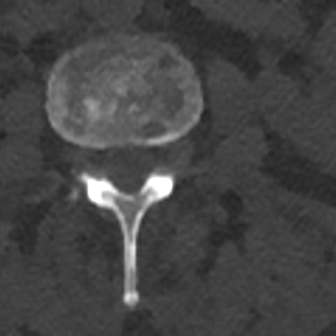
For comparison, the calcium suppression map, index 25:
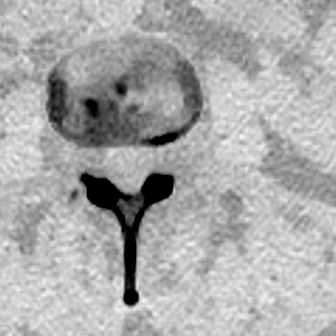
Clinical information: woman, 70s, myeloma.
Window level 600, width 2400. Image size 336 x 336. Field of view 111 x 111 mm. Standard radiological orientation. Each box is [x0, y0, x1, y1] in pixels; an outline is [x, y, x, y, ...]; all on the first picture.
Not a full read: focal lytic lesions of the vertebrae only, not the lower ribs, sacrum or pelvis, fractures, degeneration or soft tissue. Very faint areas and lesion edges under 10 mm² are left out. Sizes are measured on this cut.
Top picture: spine CT, axial close-up, virtual monoenergetic reconstruction at 40 keV; low-dose technique without contrast.
Lumbar spine.
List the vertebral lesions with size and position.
[{"label": "focal lytic lesion", "size": "10 x 4 mm", "location": "[136, 122, 165, 135]"},
{"label": "focal lytic lesion", "size": "6 x 4 mm", "location": "[159, 55, 176, 68]"}]